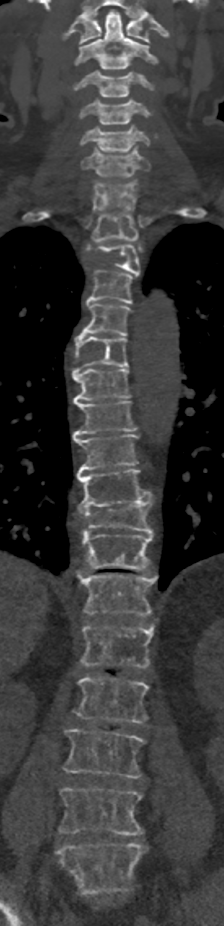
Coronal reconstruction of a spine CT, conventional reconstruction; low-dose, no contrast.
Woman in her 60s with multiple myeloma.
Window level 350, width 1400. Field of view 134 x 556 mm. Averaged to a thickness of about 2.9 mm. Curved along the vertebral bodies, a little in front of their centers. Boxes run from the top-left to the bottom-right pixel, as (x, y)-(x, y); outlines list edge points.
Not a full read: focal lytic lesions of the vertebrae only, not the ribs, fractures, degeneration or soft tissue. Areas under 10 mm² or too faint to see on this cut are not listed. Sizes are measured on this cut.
Levels shown: C1 to L5.
Levels:
C1: (65, 10)-(167, 43)
C2: (76, 10)-(158, 69)
C3: (74, 70)-(153, 97)
C4: (79, 99)-(149, 124)
C5: (80, 125)-(149, 151)
C6: (80, 149)-(150, 177)
C7: (93, 181)-(137, 210)
T1: (92, 213)-(138, 241)
T2: (99, 245)-(140, 275)
T3: (87, 270)-(132, 303)
T4: (80, 304)-(130, 336)
T5: (76, 337)-(127, 366)
T6: (72, 369)-(130, 399)
T7: (74, 400)-(136, 434)
T8: (74, 435)-(138, 472)
T9: (77, 470)-(151, 506)
T10: (79, 499)-(153, 533)
T11: (82, 533)-(151, 569)
T12: (78, 573)-(156, 616)
L1: (80, 626)-(153, 667)
L2: (74, 677)-(148, 722)
L3: (63, 730)-(144, 777)
L4: (58, 788)-(143, 834)
L5: (56, 844)-(146, 893)
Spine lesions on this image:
[{"label": "focal osteolytic lesion", "size": "6 mm", "location": "(77, 24)-(84, 32)"},
{"label": "focal osteolytic lesion", "size": "12 mm", "location": "(105, 42)-(123, 54)"},
{"label": "focal osteolytic lesion", "size": "22 mm", "location": "(100, 217)-(133, 235)"},
{"label": "focal osteolytic lesion", "size": "16 mm", "location": "seen as 2 separate areas, of which the first was measured, (101, 250)-(125, 263) and (127, 249)-(136, 268)"},
{"label": "focal osteolytic lesion", "size": "8 mm", "location": "seen as 4 separate areas, of which the first was measured, (98, 273)-(110, 283), (95, 287)-(107, 295), (120, 290)-(127, 297) and (116, 280)-(123, 286)"},
{"label": "focal osteolytic lesion", "size": "10 mm", "location": "seen as 2 separate areas, of which the first was measured, (108, 309)-(123, 321) and (95, 308)-(102, 323)"},
{"label": "focal osteolytic lesion", "size": "19 mm", "location": "seen as 2 separate areas, of which the first was measured, (79, 342)-(104, 363) and (111, 343)-(122, 361)"},
{"label": "focal osteolytic lesion", "size": "6 mm", "location": "(89, 386)-(97, 393)"},
{"label": "focal osteolytic lesion", "size": "6 mm", "location": "(118, 379)-(125, 388)"},
{"label": "focal osteolytic lesion", "size": "8 mm", "location": "(105, 445)-(113, 457)"},
{"label": "focal osteolytic lesion", "size": "28 mm", "location": "outline (104, 476) (116, 476) (119, 480) (130, 477) (135, 493) (130, 499) (110, 499) (103, 492) (96, 497) (92, 496) (89, 492) (89, 486)"},
{"label": "focal osteolytic lesion", "size": "17 mm", "location": "(108, 512)-(136, 524)"},
{"label": "focal osteolytic lesion", "size": "30 mm", "location": "outline (106, 537) (138, 540) (140, 547) (132, 558) (132, 562) (126, 562) (125, 552) (121, 552) (110, 562) (104, 559) (100, 560) (93, 544) (90, 542) (94, 539)"},
{"label": "focal osteolytic lesion", "size": "22 mm", "location": "seen as 2 separate areas, of which the first was measured, (111, 635)-(143, 661) and (87, 631)-(101, 661)"},
{"label": "focal osteolytic lesion", "size": "17 mm", "location": "seen as 3 separate areas, of which the first was measured, outline (122, 690) (132, 690) (134, 694) (139, 698) (130, 708) (133, 712) (131, 716) (128, 715) (129, 711) (126, 707) (118, 702) (119, 695) (127, 691), (100, 681)-(113, 703) and (86, 685)-(92, 694)"},
{"label": "focal osteolytic lesion", "size": "9 mm", "location": "(74, 733)-(85, 746)"},
{"label": "focal osteolytic lesion", "size": "22 mm", "location": "seen as 2 separate areas, of which the first was measured, outline (120, 738) (127, 738) (128, 742) (132, 747) (133, 743) (136, 744) (136, 746) (130, 751) (132, 754) (132, 758) (130, 760) (130, 764) (126, 773) (120, 773) (121, 762) (123, 759) (120, 755) (118, 755) (118, 751) (121, 751) (123, 749) (123, 742) (120, 741) and (97, 743)-(109, 760)"},
{"label": "focal osteolytic lesion", "size": "13 mm", "location": "seen as 3 separate areas, of which the first was measured, (102, 793)-(112, 813), (116, 808)-(125, 818) and (94, 809)-(101, 819)"},
{"label": "focal osteolytic lesion", "size": "8 mm", "location": "(82, 858)-(92, 870)"},
{"label": "focal osteolytic lesion", "size": "12 mm", "location": "(116, 848)-(128, 866)"}]